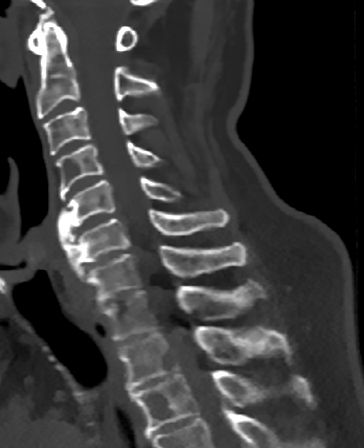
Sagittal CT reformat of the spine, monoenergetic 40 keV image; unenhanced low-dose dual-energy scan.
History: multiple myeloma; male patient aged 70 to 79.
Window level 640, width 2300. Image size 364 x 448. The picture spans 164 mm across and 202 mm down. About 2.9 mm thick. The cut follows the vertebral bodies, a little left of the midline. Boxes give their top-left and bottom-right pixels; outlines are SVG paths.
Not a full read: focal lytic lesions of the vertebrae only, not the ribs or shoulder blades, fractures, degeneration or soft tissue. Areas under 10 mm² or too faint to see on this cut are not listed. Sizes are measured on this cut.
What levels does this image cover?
The image shows C1 to T4.
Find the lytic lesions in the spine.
- 5 x 4 mm osteolytic lesion, at x1=46 y1=78 x2=56 y2=86.
- 11 x 7 mm osteolytic lesion, at x1=63 y1=158 x2=79 y2=181.
- 11 x 4 mm osteolytic lesion, at x1=122 y1=264 x2=136 y2=285.
- 9 x 4 mm osteolytic lesion, at x1=117 y1=301 x2=127 y2=319.
- 8 x 5 mm osteolytic lesion, at x1=161 y1=354 x2=173 y2=370.
- 14 x 9 mm osteolytic lesion, at x1=146 y1=393 x2=172 y2=420.
- 7 x 5 mm osteolytic lesion, at x1=169 y1=383 x2=182 y2=396.
- Partly shown osteolytic lesion, at x1=159 y1=436 x2=184 y2=447.